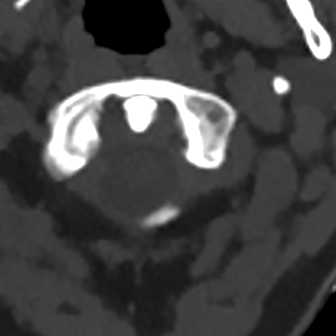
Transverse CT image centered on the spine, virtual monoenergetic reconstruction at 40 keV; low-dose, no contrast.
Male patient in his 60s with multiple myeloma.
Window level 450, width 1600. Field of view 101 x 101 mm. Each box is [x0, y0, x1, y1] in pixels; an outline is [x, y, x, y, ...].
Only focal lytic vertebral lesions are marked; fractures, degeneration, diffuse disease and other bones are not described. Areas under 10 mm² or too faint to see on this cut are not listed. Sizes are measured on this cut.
The slice cuts parts of C1 and C2.
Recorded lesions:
No lytic lesion was outlined on this cut.